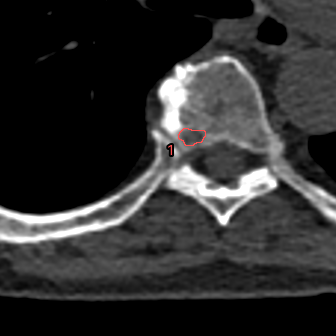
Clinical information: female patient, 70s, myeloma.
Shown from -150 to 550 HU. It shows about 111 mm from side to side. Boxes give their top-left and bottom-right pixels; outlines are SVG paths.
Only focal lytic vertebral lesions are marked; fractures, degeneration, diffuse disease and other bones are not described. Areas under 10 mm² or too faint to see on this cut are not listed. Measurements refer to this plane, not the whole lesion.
Spine CT, axial close-up, conventional image; low-dose technique without contrast.
The slice lies in the thoracic spine.
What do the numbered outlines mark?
1. 8 x 5 mm osteolytic lesion, at x1=179 y1=129 x2=204 y2=144.